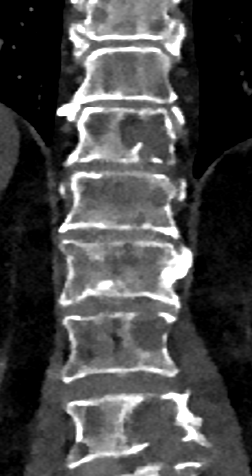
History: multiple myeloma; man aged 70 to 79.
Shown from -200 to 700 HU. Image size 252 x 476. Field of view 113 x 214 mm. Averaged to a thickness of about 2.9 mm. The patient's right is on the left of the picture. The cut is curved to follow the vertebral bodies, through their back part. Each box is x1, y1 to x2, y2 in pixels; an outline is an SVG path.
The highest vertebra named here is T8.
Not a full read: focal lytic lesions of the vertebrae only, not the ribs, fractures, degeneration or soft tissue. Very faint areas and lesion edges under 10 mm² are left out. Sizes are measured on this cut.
Spine CT, coronal reformat, monoenergetic 40 keV image; low-dose technique without contrast.
The image shows T8 to L3.
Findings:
- 8 x 7 mm osteolytic lesion, at x1=91 y1=8 x2=107 y2=22.
- 6 x 3 mm osteolytic lesion, at x1=150 y1=24 x2=163 y2=31.
- 12 x 5 mm osteolytic lesion, at x1=104 y1=66 x2=114 y2=93.
- 11 x 10 mm osteolytic lesion, at x1=85 y1=115 x2=107 y2=137.
- 29 x 22 mm osteolytic lesion, outline M157 113L163 114L164 128L168 135L170 158L166 161L152 154L145 159L140 158L139 150L143 143L137 142L130 149H126L121 143L119 133L118 122L125 116L136 114L142 121H146Z.
- 9 x 7 mm osteolytic lesion, in 2 parts (size of the first), x1=76 y1=345 x2=94 y2=364 and x1=81 y1=331 x2=92 y2=339.
- 5 x 3 mm osteolytic lesion, at x1=113 y1=319 x2=120 y2=328.
- 16 x 14 mm osteolytic lesion, at x1=132 y1=319 x2=166 y2=349.
- 14 x 8 mm osteolytic lesion, in 2 parts (size of the first), x1=82 y1=406 x2=103 y2=435 and x1=78 y1=443 x2=88 y2=456.
- 28 x 20 mm osteolytic lesion, outline M149 398L168 399L175 403L173 423L184 430L185 434L182 437L163 435L148 442L137 443L132 440L128 444V435L123 426L130 420L134 408Z.
- Partly shown osteolytic lesion, at x1=158 y1=467 x2=189 y2=475.